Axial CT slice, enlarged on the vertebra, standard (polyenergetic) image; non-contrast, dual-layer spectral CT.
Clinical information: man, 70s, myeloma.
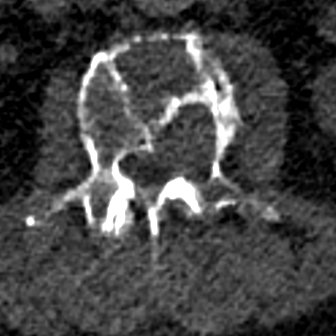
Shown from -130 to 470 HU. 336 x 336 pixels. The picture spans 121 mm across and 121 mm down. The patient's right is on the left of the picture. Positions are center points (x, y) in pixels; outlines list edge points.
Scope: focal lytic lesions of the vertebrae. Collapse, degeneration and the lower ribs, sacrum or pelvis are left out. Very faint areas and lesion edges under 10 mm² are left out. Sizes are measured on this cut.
Region: lumbar spine.
Findings:
28 x 13 mm focal osteolytic lesion, at center (104, 123); mean about 40 HU. Focal osteolytic lesion, 32 x 26 mm, seen as 2 separate areas, of which the first was measured, outline (163, 39) (185, 43) (185, 55) (193, 67) (196, 83) (184, 92) (165, 92) (161, 97) (163, 111) (146, 121) (132, 110) (129, 86) (116, 67) (116, 59) (128, 52) (133, 42) and outline (187, 104) (203, 104) (212, 118) (211, 133) (215, 143) (212, 157) (208, 160) (189, 149) (163, 149) (156, 142) (157, 134) (172, 122); mean about 30 HU. Focal osteolytic lesion, 8 x 4 mm, at center (215, 193).
In all, three focal osteolytic lesions on this image. The largest measures 32 x 26 mm.